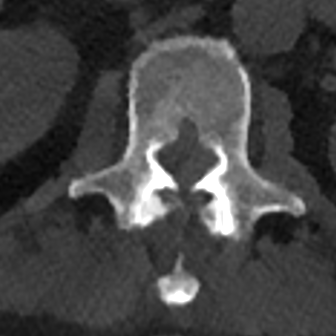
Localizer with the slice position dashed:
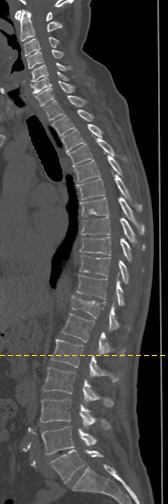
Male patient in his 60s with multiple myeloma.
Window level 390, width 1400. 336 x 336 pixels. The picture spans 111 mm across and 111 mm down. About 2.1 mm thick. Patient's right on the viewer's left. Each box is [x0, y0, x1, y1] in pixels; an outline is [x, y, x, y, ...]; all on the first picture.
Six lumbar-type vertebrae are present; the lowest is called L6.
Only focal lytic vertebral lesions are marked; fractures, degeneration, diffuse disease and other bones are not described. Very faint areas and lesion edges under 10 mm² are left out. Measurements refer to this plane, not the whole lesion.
Top picture: axial CT slice, enlarged on the vertebra, virtual monoenergetic reconstruction at 40 keV; low-dose technique without contrast.
The slice cuts parts of L1 and L2.
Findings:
No lytic lesion was outlined on this cut.